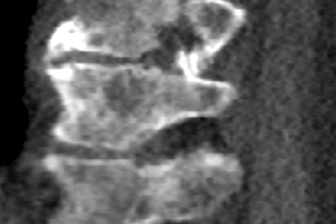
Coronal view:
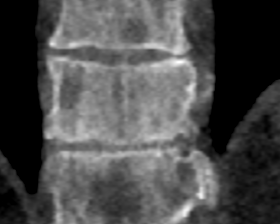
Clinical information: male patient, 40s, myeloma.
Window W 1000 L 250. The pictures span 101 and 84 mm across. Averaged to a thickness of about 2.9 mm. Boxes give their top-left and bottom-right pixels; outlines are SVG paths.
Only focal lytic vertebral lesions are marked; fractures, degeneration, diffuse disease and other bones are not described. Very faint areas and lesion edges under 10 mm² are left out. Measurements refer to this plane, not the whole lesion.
Spine CT, one level in sagittal and coronal reformats, conventional image; non-contrast, dual-layer spectral CT.
Region: thoracic spine.
The pictures are centered on T11. Also in view: T10 and T12.
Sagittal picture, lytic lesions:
Focal osteolytic lesion, 1.2 x 1.0 cm, at x1=106 y1=76 x2=141 y2=116. 0.4 x 0.3 cm focal osteolytic lesion, at x1=136 y1=201 x2=147 y2=214.
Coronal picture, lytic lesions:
Focal osteolytic lesion, 0.8 x 0.7 cm, at x1=123 y1=20 x2=146 y2=42. Focal osteolytic lesion, 1.4 x 0.6 cm, at x1=60 y1=65 x2=81 y2=108. Focal osteolytic lesion, 0.5 x 0.3 cm, at x1=170 y1=101 x2=179 y2=118. Focal osteolytic lesion, 0.7 x 0.5 cm, at x1=164 y1=189 x2=187 y2=206. 0.6 x 0.5 cm focal osteolytic lesion, at x1=177 y1=161 x2=195 y2=182.
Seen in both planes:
Sagittal x1=106 y1=76 x2=141 y2=116 matches coronal x1=60 y1=65 x2=81 y2=108; AP 11 mm, transverse 6 mm, craniocaudal 13 mm.